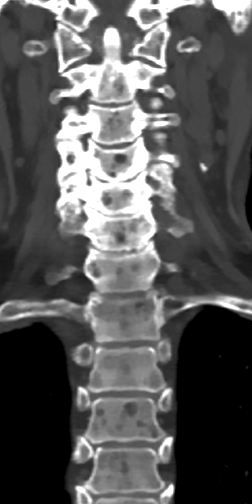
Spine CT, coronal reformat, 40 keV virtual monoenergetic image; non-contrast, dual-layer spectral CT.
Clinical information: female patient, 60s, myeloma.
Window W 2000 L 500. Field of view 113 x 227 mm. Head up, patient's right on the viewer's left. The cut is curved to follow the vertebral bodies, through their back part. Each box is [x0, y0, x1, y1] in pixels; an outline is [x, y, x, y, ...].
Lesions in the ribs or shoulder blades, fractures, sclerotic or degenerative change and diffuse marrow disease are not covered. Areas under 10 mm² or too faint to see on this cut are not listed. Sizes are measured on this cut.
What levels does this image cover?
The image shows C1 to T5.
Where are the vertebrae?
C1: [23, 22, 200, 71]; C2: [50, 27, 174, 102]; C3: [56, 99, 180, 144]; C4: [56, 135, 178, 180]; C5: [56, 164, 175, 215]; C6: [58, 201, 193, 250]; C7: [48, 242, 178, 292]; T1: [88, 292, 163, 342]; T2: [88, 346, 163, 392]; T3: [85, 398, 163, 443]; T4: [85, 448, 163, 492]; T5: [94, 497, 157, 503]
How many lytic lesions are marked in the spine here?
Three lytic lesions.
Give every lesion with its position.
Lytic lesion, 6 by 5 mm, at [114, 154, 126, 165].
Lytic lesion, 5 by 5 mm, at [115, 233, 125, 243].
Lytic lesion, 6 by 6 mm, at [124, 402, 136, 415].